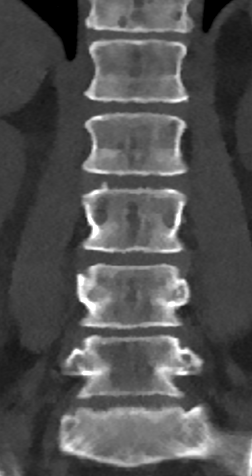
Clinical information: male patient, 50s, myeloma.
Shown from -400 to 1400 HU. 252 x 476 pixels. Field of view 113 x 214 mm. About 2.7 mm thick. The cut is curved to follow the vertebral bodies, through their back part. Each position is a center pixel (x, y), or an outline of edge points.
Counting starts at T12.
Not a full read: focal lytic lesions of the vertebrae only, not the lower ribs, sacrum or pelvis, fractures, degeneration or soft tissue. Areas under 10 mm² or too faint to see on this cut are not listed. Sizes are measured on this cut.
Coronal reconstruction of a spine CT, virtual monoenergetic reconstruction at 40 keV; low-dose, no contrast.
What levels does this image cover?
Levels shown: T12 to L5.
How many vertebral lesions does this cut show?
Four focal lytic lesions.
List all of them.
Focal lytic lesion, 0.5 x 0.4 cm, at center (122, 21).
Focal lytic lesion, partly visible, at center (138, 3).
Focal lytic lesion, 1.1 x 0.6 cm, at center (100, 212).
Focal lytic lesion, 2.6 x 2.0 cm, outline (123, 346) (128, 350) (143, 349) (147, 357) (143, 360) (153, 367) (153, 372) (149, 376) (151, 381) (147, 383) (151, 386) (150, 389) (120, 390) (118, 386) (112, 386) (109, 377) (115, 367) (111, 359) (113, 355) (109, 350).